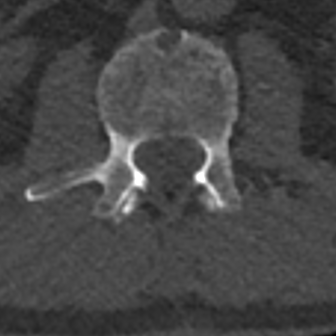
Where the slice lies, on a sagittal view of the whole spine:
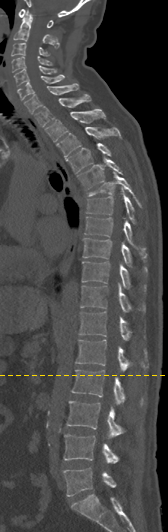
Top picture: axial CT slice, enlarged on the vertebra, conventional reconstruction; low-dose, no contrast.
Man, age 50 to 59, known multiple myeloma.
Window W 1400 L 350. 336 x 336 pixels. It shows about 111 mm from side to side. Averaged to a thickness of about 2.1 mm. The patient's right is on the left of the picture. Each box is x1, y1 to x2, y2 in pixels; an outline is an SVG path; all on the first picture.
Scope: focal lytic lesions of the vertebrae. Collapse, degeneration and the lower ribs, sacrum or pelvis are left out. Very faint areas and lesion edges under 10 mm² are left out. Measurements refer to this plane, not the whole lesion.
Level: L2.
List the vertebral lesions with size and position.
Lytic lesion, 9 by 6 mm, outline M135 62L139 64L148 79V83L138 90L131 83V72Z.
Lytic lesion, 8 by 6 mm, outline M163 32H175L179 35L177 42L170 49H162L158 45V39Z.
Lytic lesion, 5 by 4 mm, at x1=161 y1=116 x2=174 y2=129.